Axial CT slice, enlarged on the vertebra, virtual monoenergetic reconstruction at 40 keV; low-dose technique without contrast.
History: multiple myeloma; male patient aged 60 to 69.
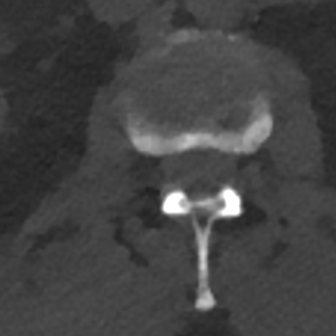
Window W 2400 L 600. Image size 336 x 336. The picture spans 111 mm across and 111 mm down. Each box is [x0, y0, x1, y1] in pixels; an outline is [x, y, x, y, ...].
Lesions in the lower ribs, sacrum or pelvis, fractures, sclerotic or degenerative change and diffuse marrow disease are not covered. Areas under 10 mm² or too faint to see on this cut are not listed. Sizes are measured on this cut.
Region: lumbar spine.
This is L1.
L1 lies at [131, 114, 272, 310].
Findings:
No lytic lesion was outlined on this cut.